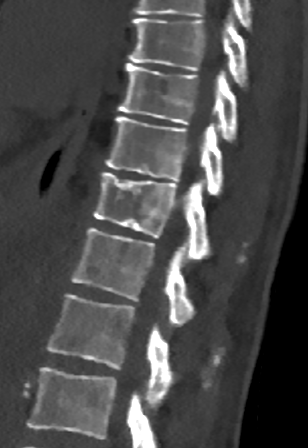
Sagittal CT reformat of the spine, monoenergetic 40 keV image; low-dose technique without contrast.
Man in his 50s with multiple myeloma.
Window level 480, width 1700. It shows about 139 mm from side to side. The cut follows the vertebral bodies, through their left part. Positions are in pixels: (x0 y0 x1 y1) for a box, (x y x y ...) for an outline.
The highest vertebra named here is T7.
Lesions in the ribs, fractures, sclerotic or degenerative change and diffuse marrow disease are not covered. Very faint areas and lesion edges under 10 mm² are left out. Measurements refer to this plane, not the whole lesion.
Levels shown: T7 to L2.
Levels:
T7: (135 0 251 27); T8: (129 17 245 83); T9: (119 65 237 141); T10: (106 118 221 194); T11: (93 173 207 259); T12: (72 229 193 325); L1: (47 295 170 406); L2: (27 368 156 447)
Findings:
- Focal lytic lesion, 13 mm, at (143 78 166 102).
- Focal lytic lesion, 5 mm, at (121 242 128 251).